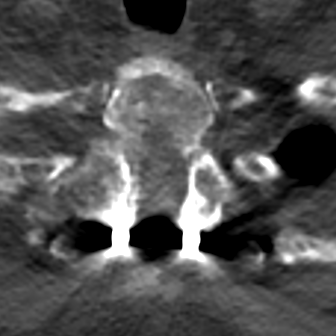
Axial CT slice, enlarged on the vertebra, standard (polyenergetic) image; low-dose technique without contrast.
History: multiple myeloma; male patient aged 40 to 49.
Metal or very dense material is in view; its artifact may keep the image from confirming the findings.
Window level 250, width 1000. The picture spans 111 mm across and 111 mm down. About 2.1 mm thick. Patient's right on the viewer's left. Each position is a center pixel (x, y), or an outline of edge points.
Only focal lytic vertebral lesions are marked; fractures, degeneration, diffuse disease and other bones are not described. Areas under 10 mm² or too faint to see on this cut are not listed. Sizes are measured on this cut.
Region: cervical and thoracic spine.
The slice cuts parts of C7, T1 and T2.
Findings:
No lytic lesion is recorded on this cut.